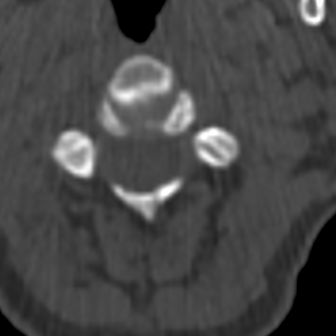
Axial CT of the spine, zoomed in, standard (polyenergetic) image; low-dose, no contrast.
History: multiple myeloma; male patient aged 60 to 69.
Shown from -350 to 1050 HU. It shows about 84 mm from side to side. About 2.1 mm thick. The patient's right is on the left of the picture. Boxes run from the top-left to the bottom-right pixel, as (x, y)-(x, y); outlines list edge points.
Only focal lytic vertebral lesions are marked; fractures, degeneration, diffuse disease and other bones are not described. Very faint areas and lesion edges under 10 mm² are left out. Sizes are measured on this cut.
Region: cervical spine.
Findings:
No lytic lesion was outlined on this cut.